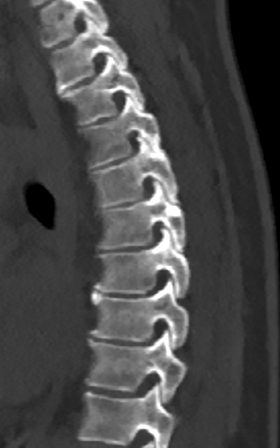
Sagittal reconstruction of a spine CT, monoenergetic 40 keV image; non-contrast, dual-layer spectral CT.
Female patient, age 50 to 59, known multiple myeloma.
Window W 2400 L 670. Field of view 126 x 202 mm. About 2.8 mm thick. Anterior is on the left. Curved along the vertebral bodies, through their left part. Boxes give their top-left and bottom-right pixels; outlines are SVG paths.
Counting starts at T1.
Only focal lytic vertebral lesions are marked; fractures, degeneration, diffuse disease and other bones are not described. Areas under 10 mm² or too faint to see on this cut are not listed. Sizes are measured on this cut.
Vertebrae in view: T1 to T10.
Lesions:
- Focal osteolytic lesion, 0.5 x 0.3 cm, at x1=143 y1=278 x2=153 y2=285.